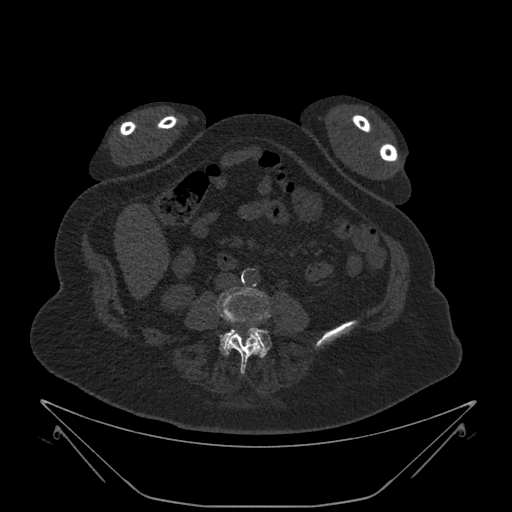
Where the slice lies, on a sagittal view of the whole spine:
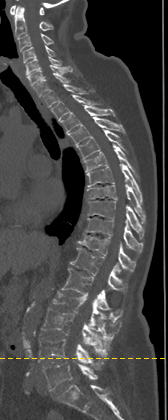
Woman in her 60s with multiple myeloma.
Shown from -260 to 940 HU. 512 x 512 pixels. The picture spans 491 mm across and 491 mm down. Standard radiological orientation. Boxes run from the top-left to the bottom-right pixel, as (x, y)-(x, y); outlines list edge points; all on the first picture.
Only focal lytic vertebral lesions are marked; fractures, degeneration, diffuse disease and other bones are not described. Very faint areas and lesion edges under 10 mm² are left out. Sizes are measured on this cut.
First image: axial CT slice of the trunk, standard (polyenergetic) image; low-dose, no contrast.
The slice cuts parts of L4 and L5.
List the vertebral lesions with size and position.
No lytic lesion was outlined on this cut.